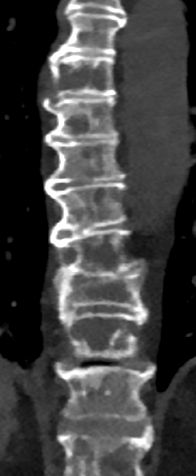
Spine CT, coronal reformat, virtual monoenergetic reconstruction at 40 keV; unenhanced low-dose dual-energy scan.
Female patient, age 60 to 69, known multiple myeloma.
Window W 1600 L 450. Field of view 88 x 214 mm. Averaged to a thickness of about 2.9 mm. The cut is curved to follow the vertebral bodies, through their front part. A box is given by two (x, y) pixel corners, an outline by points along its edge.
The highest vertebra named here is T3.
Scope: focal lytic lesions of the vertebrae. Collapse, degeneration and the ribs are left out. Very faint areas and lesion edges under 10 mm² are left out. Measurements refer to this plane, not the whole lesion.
Levels shown: T3 to L1.
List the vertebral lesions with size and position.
[{"label": "lytic lesion", "size": "15 by 6 mm", "location": "(79, 19)-(107, 42)"},
{"label": "lytic lesion", "size": "24 by 12 mm", "location": "(53, 65)-(106, 90)"},
{"label": "lytic lesion", "size": "11 by 8 mm", "location": "(66, 116)-(89, 134)"},
{"label": "lytic lesion", "size": "9 by 7 mm", "location": "(92, 103)-(106, 123)"},
{"label": "lytic lesion", "size": "8 by 5 mm", "location": "in 2 parts (size of the first), (94, 188)-(104, 205) and (69, 208)-(83, 220)"},
{"label": "lytic lesion", "size": "19 by 14 mm", "location": "in 2 parts (size of the first), (81, 235)-(118, 270) and (66, 248)-(76, 262)"},
{"label": "lytic lesion", "size": "20 by 8 mm", "location": "(85, 283)-(129, 301)"},
{"label": "lytic lesion", "size": "29 by 15 mm", "location": "outline (93, 317) (132, 321) (136, 327) (132, 333) (123, 333) (117, 328) (110, 335) (106, 349) (92, 349) (86, 341) (77, 340) (73, 330) (79, 320)"},
{"label": "lytic lesion", "size": "5 by 4 mm", "location": "(72, 382)-(81, 390)"},
{"label": "lytic lesion", "size": "partly shown", "location": "outline (77, 439) (84, 440) (95, 459) (100, 459) (109, 453) (113, 453) (116, 449) (126, 444) (128, 451) (123, 457) (131, 463) (134, 475) (120, 475) (114, 469) (112, 469) (108, 475) (103, 475) (99, 460) (87, 462) (85, 460) (87, 458) (86, 455) (79, 456) (75, 454)"}]